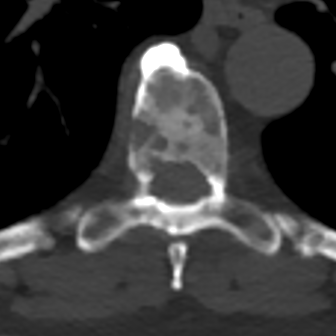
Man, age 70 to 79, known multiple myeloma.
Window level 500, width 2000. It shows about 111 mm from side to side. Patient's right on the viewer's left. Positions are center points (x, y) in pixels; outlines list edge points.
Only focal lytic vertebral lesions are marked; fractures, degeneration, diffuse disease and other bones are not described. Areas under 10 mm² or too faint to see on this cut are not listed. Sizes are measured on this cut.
Transverse CT image centered on the spine, 40 keV virtual monoenergetic image; non-contrast, dual-layer spectral CT.
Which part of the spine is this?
Region: thoracic spine.
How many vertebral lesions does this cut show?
Three lytic lesions.
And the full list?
15 x 10 mm lytic lesion, at center (148, 135).
5 x 4 mm lytic lesion, at center (155, 165).
5 x 4 mm lytic lesion, at center (211, 126).